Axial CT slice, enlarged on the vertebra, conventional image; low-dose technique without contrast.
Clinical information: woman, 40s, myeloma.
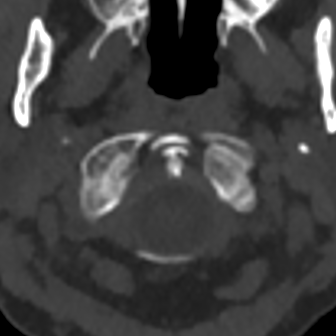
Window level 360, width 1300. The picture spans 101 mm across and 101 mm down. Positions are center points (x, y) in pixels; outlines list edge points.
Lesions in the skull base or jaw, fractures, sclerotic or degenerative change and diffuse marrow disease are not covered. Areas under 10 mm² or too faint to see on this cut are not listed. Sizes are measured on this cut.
The slice cuts parts of C1 and C2.
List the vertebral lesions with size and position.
No lytic lesion is recorded on this cut.